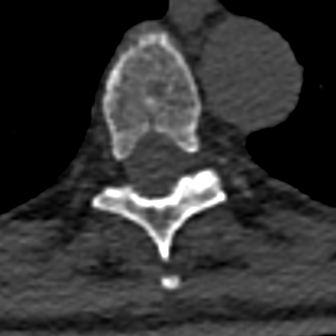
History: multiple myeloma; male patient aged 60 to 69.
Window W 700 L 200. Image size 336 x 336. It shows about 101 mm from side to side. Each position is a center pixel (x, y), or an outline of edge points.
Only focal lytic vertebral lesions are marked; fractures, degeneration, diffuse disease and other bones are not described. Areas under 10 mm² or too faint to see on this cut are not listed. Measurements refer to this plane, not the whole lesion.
Transverse CT image centered on the spine, standard (polyenergetic) image; non-contrast, dual-layer spectral CT.
Thoracic spine.
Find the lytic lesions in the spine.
- 5 x 4 mm focal osteolytic lesion, at center (156, 88).